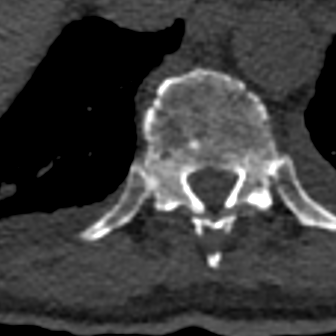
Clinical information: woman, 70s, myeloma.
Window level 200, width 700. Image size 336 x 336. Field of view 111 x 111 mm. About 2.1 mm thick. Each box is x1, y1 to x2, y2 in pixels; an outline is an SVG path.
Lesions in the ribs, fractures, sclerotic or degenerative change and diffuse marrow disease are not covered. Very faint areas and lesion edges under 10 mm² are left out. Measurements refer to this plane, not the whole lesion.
Transverse CT image centered on the spine, conventional reconstruction; low-dose, no contrast.
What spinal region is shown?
Thoracic spine.
The slice cuts parts of T10 and T11.
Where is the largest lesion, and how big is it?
- 8 by 4 mm focal lytic lesion, at x1=169 y1=93 x2=191 y2=106.